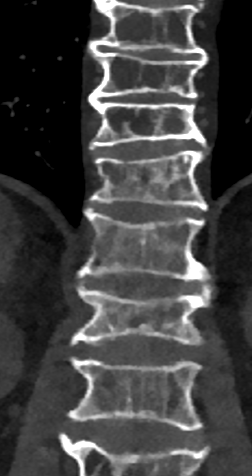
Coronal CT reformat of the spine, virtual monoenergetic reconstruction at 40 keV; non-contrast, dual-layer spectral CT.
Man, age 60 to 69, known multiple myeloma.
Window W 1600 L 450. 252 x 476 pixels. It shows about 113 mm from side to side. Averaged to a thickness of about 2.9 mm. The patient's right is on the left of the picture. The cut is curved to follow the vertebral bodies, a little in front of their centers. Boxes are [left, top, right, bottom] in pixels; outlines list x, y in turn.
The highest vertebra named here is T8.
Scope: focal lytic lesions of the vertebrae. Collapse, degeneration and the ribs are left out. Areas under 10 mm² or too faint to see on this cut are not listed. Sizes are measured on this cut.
Levels shown: T8 to L3.
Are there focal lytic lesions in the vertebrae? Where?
Focal osteolytic lesion, 24 mm, seen as 2 separate areas, of which the first was measured, [115, 12, 164, 42] and [165, 12, 186, 46].
Focal osteolytic lesion, 26 mm, seen as 2 separate areas, of which the first was measured, outline [116, 57, 136, 61, 142, 65, 162, 65, 165, 67, 164, 80, 158, 88, 134, 85, 131, 88, 119, 89, 111, 82, 111, 64] and [170, 65, 188, 90].
Focal osteolytic lesion, 24 mm, seen as 2 separate areas, of which the first was measured, [107, 108, 160, 135] and [163, 109, 184, 133].
Focal osteolytic lesion, 12 mm, seen as 4 separate areas, of which the first was measured, [102, 162, 125, 184], [169, 178, 190, 192], [140, 169, 149, 184] and [178, 159, 188, 173].
Focal osteolytic lesion, 16 mm, outline [112, 226, 116, 227, 116, 233, 112, 235, 112, 248, 105, 257, 100, 258, 96, 252, 96, 245, 99, 240, 108, 235, 107, 229].
Focal osteolytic lesion, 10 mm, at [170, 224, 189, 243].
Focal osteolytic lesion, 8 mm, at [128, 317, 143, 327].
Focal osteolytic lesion, 17 mm, outline [175, 302, 184, 305, 182, 313, 176, 319, 172, 319, 169, 316, 164, 317, 160, 323, 160, 329, 157, 330, 156, 322, 159, 317, 157, 308, 168, 311].
Focal osteolytic lesion, 8 mm, at [102, 372, 114, 389].
Focal osteolytic lesion, 18 mm, outline [170, 373, 172, 373, 173, 380, 177, 384, 176, 388, 181, 390, 182, 393, 175, 409, 168, 413, 167, 402, 169, 395, 173, 390, 167, 382].
Focal osteolytic lesion, partly visible, seen as 3 separate areas, [85, 450, 111, 475], [160, 455, 180, 475] and [123, 463, 145, 475].